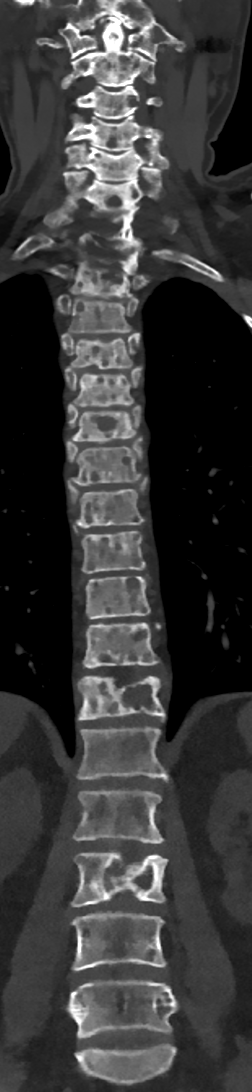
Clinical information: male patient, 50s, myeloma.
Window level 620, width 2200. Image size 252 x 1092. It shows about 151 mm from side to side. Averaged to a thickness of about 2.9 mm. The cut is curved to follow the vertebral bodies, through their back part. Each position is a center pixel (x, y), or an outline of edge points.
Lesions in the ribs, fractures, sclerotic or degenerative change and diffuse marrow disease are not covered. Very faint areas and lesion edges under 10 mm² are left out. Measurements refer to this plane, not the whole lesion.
Coronal reconstruction of a spine CT, virtual monoenergetic reconstruction at 40 keV; low-dose technique without contrast.
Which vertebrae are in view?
The image shows C1 to L5.
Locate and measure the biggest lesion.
2.3 x 1.6 cm focal lytic lesion, at center (137, 695).
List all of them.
0.5 x 0.4 cm focal lytic lesion, at center (82, 65).
0.6 x 0.5 cm focal lytic lesion, at center (125, 60).
0.8 x 0.6 cm focal lytic lesion, at center (133, 101).
0.7 x 0.6 cm focal lytic lesion, at center (111, 142).
1.5 x 1.3 cm focal lytic lesion, in 5 parts (size of the first), center (110, 226), center (111, 272), center (73, 243), center (114, 201) and center (90, 247).
0.5 x 0.3 cm focal lytic lesion, at center (134, 193).
0.6 x 0.5 cm focal lytic lesion, at center (79, 307).
0.7 x 0.4 cm focal lytic lesion, at center (97, 312).
0.6 x 0.4 cm focal lytic lesion, at center (95, 350).
0.7 x 0.4 cm focal lytic lesion, at center (105, 360).
1.6 x 1.0 cm focal lytic lesion, at center (103, 423).
0.6 x 0.2 cm focal lytic lesion, at center (84, 476).
0.6 x 0.5 cm focal lytic lesion, at center (95, 476).
0.7 x 0.5 cm focal lytic lesion, at center (126, 462).
1.2 x 0.4 cm focal lytic lesion, at center (88, 512).
0.5 x 0.4 cm focal lytic lesion, at center (110, 509).
0.8 x 0.4 cm focal lytic lesion, at center (118, 500).
0.8 x 0.5 cm focal lytic lesion, at center (91, 563).
0.5 x 0.4 cm focal lytic lesion, in 3 parts (size of the first), center (118, 546), center (135, 536) and center (136, 561).
1.4 x 0.8 cm focal lytic lesion, at center (133, 588).
0.9 x 0.5 cm focal lytic lesion, at center (105, 658).
0.7 x 0.4 cm focal lytic lesion, at center (133, 655).
0.9 x 0.6 cm focal lytic lesion, at center (139, 635).
0.7 x 0.3 cm focal lytic lesion, at center (93, 707).
0.8 x 0.5 cm focal lytic lesion, at center (103, 689).
0.8 x 0.5 cm focal lytic lesion, at center (112, 707).
2.3 x 1.6 cm focal lytic lesion, at center (137, 695).
1.7 x 0.8 cm focal lytic lesion, at center (98, 806).
2.1 x 1.1 cm focal lytic lesion, in 3 parts (size of the first), outline (113, 862) (119, 863) (120, 866) (122, 866) (124, 863) (127, 864) (125, 866) (124, 873) (118, 876) (112, 875) (109, 878) (113, 886) (112, 888) (107, 890) (104, 885) (105, 869) (110, 867), center (143, 878) and center (125, 892).
1.8 x 1.1 cm focal lytic lesion, at center (118, 943).
0.7 x 0.4 cm focal lytic lesion, at center (151, 954).
1.4 x 0.5 cm focal lytic lesion, at center (120, 1001).
0.7 x 0.5 cm focal lytic lesion, at center (161, 1011).